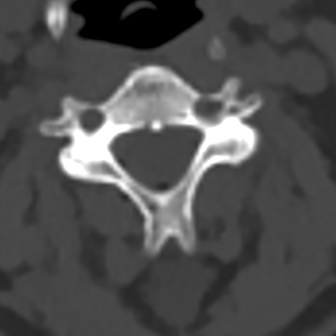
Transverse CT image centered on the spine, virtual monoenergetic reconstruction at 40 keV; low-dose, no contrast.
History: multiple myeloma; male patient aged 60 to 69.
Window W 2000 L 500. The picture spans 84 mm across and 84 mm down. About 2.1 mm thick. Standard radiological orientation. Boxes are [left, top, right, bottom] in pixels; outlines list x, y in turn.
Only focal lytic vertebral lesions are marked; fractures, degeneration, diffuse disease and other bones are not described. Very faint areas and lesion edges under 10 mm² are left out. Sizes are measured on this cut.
The slice lies in the cervical spine.
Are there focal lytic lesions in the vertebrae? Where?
No lytic lesion was outlined on this cut.